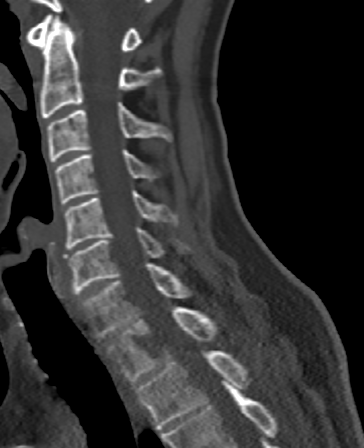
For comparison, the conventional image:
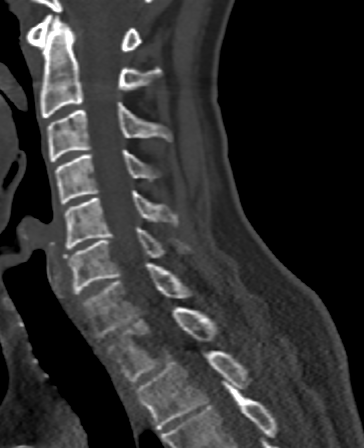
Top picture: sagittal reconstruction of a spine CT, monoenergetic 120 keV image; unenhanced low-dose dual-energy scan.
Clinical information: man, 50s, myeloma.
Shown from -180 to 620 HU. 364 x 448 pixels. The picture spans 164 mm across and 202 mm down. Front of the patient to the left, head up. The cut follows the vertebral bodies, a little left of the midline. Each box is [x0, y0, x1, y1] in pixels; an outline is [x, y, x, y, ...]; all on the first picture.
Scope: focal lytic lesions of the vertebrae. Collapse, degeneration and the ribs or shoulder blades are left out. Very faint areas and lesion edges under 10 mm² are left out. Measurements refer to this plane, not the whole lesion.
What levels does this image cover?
The image shows C1 to T3.
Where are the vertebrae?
C1: [26, 14, 140, 51]; C2: [41, 18, 159, 117]; C3: [47, 102, 171, 161]; C4: [55, 150, 159, 202]; C5: [65, 192, 177, 248]; C6: [64, 228, 189, 293]; C7: [84, 263, 189, 337]; T1: [109, 307, 218, 381]; T2: [137, 352, 249, 428]; T3: [162, 386, 276, 447]
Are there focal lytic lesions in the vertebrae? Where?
- Osteolytic lesion, 1.5 x 0.9 cm, at [133, 335, 163, 357].
- Osteolytic lesion, 0.5 x 0.3 cm, at [196, 330, 206, 337].
- Osteolytic lesion, partly visible, at [180, 432, 187, 447].